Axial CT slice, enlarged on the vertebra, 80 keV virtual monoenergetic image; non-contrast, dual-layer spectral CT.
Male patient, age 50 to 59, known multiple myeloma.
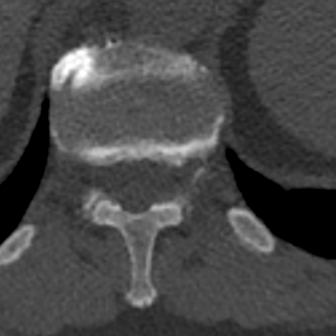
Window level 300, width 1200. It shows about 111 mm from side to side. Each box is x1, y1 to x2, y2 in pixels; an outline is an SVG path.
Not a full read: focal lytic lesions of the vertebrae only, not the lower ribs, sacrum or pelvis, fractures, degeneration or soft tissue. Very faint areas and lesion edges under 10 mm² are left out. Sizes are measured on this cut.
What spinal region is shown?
Thoracic and lumbar spine.
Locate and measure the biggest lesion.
No lytic lesion is recorded on this cut.